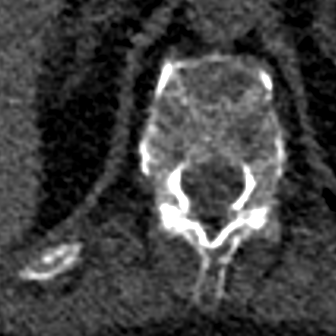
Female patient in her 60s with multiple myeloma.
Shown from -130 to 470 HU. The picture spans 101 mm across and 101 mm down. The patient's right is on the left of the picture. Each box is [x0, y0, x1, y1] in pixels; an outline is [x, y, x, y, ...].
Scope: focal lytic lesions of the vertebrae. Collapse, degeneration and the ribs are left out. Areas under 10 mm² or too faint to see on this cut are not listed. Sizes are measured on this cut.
Axial CT slice, enlarged on the vertebra, conventional image; low-dose, no contrast.
Thoracic spine.
The slice cuts parts of T11 and T12.
The vertebra's cross-section is at [139, 55, 283, 218].
Lesions:
No focal lytic lesion is marked on this image.